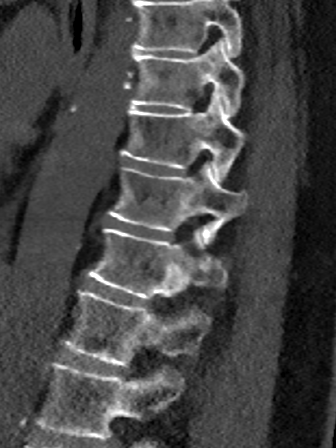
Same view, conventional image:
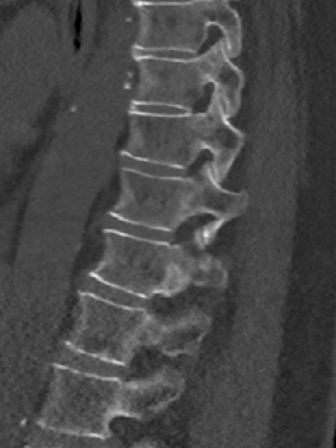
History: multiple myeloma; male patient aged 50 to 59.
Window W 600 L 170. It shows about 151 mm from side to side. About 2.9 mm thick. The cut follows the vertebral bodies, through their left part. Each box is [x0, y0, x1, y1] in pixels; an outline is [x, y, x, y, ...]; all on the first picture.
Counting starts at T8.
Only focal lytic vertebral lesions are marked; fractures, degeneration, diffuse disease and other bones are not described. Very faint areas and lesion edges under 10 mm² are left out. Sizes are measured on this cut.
First image: sagittal reconstruction of a spine CT, monoenergetic 80 keV image; unenhanced low-dose dual-energy scan.
Vertebrae in view: T8 to L3.
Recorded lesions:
[{"label": "focal lytic lesion", "size": "6 x 5 mm", "location": "in 2 parts (size of the first), [165, 14, 177, 26] and [150, 15, 159, 24]"},
{"label": "focal lytic lesion", "size": "10 x 6 mm", "location": "[85, 337, 105, 349]"}]